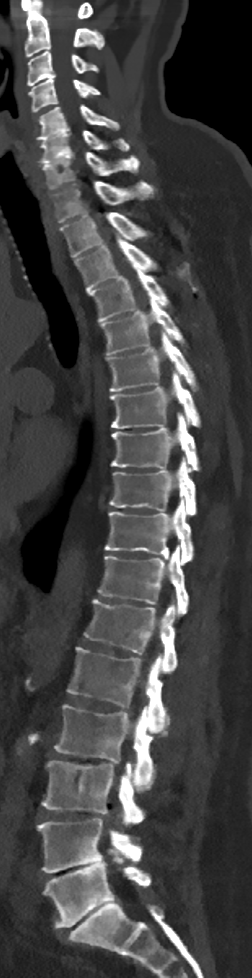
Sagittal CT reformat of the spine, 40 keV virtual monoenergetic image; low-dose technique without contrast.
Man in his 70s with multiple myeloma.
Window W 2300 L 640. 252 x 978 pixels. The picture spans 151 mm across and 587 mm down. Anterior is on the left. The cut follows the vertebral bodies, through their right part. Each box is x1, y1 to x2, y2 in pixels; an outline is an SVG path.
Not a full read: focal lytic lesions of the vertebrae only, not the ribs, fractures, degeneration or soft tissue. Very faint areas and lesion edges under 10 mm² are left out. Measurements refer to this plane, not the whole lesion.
The image shows C1 to L5.
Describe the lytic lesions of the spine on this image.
Lytic lesion, 4 by 3 mm, at x1=74 y1=776 x2=78 y2=782.
Total: one lytic lesion.